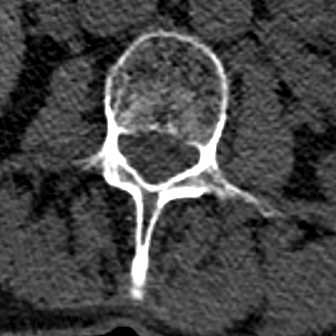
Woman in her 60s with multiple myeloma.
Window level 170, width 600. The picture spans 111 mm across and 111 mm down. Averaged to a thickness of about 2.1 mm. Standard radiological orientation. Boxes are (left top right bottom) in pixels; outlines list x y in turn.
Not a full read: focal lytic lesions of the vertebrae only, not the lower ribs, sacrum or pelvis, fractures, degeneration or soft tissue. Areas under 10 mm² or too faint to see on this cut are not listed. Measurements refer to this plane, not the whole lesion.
Spine CT, axial close-up, conventional image; non-contrast, dual-layer spectral CT.
Lumbar spine.
Vertebra: (91 32 271 296).
Findings:
| Finding | Size | Location |
|---|---|---|
| focal lytic lesion | 6 by 4 mm | (118 95 129 111) |
| focal lytic lesion | 8 by 5 mm | (129 62 154 78) |